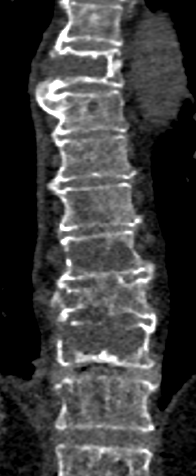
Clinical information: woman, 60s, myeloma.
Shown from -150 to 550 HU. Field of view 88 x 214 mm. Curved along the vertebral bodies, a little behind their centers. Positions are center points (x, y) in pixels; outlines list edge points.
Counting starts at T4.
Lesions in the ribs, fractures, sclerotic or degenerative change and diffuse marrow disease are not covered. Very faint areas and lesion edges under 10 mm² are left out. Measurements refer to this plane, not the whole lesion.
Coronal reconstruction of a spine CT, conventional reconstruction; low-dose technique without contrast.
The image shows T4 to L1.
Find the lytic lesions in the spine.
Focal osteolytic lesion, 5 x 4 mm, seen as 2 separate areas, of which the first was measured, center (108, 29) and center (111, 15). 25 x 11 mm focal osteolytic lesion, at center (80, 65). 6 x 4 mm focal osteolytic lesion, at center (93, 106). 14 x 8 mm focal osteolytic lesion, at center (80, 204). 29 x 15 mm focal osteolytic lesion, outline (97, 238) (101, 240) (99, 245) (106, 250) (115, 242) (122, 241) (133, 255) (129, 262) (130, 266) (122, 270) (76, 268) (69, 255) (71, 243) (89, 242). Focal osteolytic lesion, 7 x 6 mm, at center (125, 296). Focal osteolytic lesion, 38 x 17 mm, outline (105, 322) (126, 330) (140, 328) (144, 333) (141, 345) (135, 352) (123, 358) (112, 354) (107, 348) (101, 349) (97, 354) (85, 354) (74, 348) (74, 359) (64, 358) (64, 324) (102, 325). 13 x 9 mm focal osteolytic lesion, seen as 2 separate areas, of which the first was measured, center (92, 389) and outline (64, 385) (67, 385) (67, 390) (71, 394) (78, 395) (77, 407) (80, 410) (75, 417) (71, 415) (66, 406) (66, 398) (61, 394) (63, 390) (62, 386). Focal osteolytic lesion, partly visible, seen as 3 separate areas, center (109, 465), center (75, 461) and center (138, 462).
Summary: nine focal osteolytic lesions.